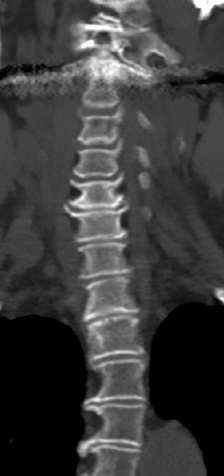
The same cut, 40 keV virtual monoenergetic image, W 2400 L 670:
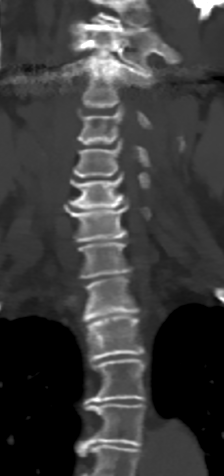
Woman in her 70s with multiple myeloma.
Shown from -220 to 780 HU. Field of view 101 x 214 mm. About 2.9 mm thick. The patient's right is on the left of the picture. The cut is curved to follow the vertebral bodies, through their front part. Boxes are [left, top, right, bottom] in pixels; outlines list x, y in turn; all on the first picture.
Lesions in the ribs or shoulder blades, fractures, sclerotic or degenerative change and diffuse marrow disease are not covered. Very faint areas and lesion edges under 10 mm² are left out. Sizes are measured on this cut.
First image: coronal CT reformat of the spine, 80 keV virtual monoenergetic image; unenhanced low-dose dual-energy scan.
Levels shown: C1 to T5.
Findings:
Osteolytic lesion, partly visible, at [114, 453, 130, 475].
Total: one osteolytic lesion.